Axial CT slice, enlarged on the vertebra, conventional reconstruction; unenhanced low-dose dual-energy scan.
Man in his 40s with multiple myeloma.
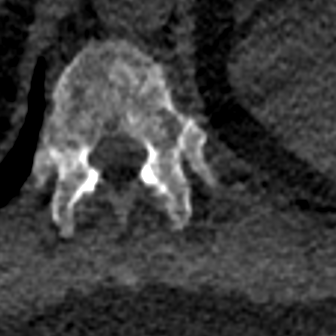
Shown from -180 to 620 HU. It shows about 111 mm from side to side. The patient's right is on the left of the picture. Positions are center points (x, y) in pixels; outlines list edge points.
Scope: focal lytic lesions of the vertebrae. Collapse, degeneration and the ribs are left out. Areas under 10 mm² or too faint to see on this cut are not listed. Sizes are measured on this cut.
The slice lies in the thoracic spine.
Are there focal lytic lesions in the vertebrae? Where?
Lytic lesion, 1.1 x 0.6 cm, outline (162, 109) (175, 117) (179, 124) (179, 132) (175, 139) (169, 139) (168, 130) (163, 127) (162, 118) (156, 113); attenuation near 60 HU.